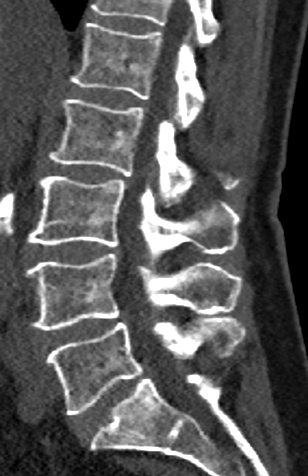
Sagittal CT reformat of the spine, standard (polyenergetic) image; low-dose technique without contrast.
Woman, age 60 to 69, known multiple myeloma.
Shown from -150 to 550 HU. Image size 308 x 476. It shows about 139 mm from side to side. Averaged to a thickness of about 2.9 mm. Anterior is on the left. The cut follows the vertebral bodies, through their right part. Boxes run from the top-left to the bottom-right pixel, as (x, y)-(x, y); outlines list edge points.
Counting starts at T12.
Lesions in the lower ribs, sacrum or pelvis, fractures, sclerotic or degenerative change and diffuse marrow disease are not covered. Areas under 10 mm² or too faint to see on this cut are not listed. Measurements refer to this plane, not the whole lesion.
The image shows T12 to L5.
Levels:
T12: (91, 0)-(218, 46); L1: (72, 24)-(203, 126); L2: (50, 100)-(237, 204); L3: (28, 176)-(239, 253); L4: (26, 254)-(240, 329); L5: (48, 317)-(244, 415)
Spine lesions on this image:
7 x 4 mm focal lytic lesion, at (93, 37)-(105, 49).
14 x 8 mm focal lytic lesion, outline (63, 299) (68, 299) (68, 304) (72, 307) (85, 308) (74, 316) (68, 314) (63, 317) (55, 311).
9 x 6 mm focal lytic lesion, at (215, 285)-(228, 305).